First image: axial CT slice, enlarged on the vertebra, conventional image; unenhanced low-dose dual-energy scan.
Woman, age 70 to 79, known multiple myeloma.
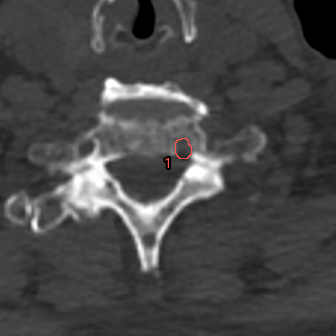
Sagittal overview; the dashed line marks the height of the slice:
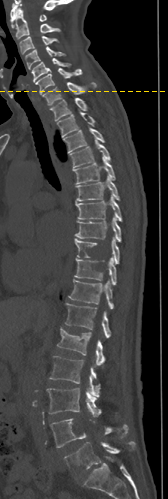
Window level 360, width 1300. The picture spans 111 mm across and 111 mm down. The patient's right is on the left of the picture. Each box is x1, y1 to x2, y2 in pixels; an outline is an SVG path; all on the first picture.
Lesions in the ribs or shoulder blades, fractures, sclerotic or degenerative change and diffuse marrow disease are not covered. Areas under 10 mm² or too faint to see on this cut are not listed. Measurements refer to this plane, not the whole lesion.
The slice cuts parts of C6, C7 and T1.
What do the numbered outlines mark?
1. 6 x 5 mm lytic lesion, at x1=176 y1=139 x2=190 y2=157.